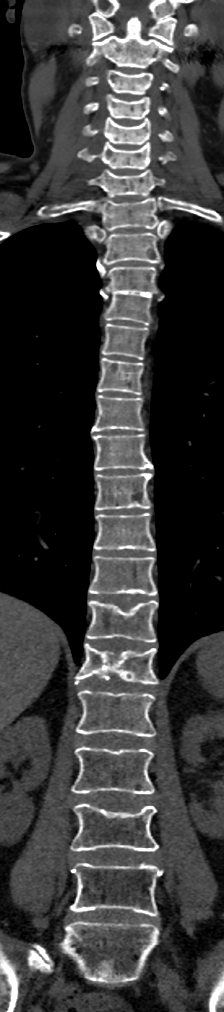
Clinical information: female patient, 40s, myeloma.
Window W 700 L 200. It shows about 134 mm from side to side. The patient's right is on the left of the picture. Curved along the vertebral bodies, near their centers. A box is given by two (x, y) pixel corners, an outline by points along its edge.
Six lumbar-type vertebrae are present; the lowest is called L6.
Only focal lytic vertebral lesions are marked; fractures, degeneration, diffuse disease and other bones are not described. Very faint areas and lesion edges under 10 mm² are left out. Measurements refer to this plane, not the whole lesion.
Coronal CT reformat of the spine, conventional image; low-dose technique without contrast.
The image shows C1 to L6.
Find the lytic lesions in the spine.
| Label | Size on this cut | Position |
|---|---|---|
| osteolytic lesion | 6 by 4 mm | (105, 149)-(112, 157) |
| osteolytic lesion | 7 by 4 mm | (148, 247)-(155, 258) |
| osteolytic lesion | 6 by 3 mm | (145, 273)-(150, 281) |
| osteolytic lesion | 6 by 3 mm | (136, 343)-(140, 353) |
| osteolytic lesion | 5 by 4 mm | (110, 363)-(117, 370) |
| osteolytic lesion | 13 by 7 mm | (131, 481)-(142, 502) |
| osteolytic lesion | 12 by 5 mm | (102, 611)-(110, 631) |
| osteolytic lesion | 7 by 5 mm | (112, 776)-(119, 785) |
| osteolytic lesion | 8 by 6 mm | (135, 819)-(145, 829) |
| osteolytic lesion | 5 by 4 mm | (83, 886)-(89, 893) |
| osteolytic lesion | 5 by 3 mm | (142, 888)-(148, 893) |